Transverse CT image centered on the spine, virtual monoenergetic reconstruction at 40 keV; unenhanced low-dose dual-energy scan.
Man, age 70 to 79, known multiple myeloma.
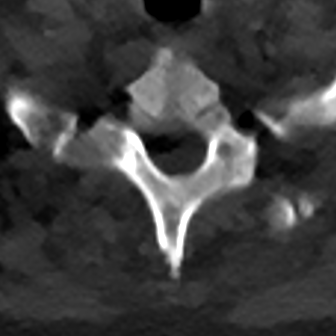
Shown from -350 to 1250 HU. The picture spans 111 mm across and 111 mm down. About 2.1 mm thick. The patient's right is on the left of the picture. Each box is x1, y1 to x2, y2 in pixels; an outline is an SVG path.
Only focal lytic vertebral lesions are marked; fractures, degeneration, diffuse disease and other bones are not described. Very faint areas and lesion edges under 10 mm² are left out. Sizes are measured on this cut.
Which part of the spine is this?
The slice lies in the cervical and thoracic spine.
The slice cuts parts of C7, T1 and T2.
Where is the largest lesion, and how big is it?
No focal lytic lesion is marked on this image.